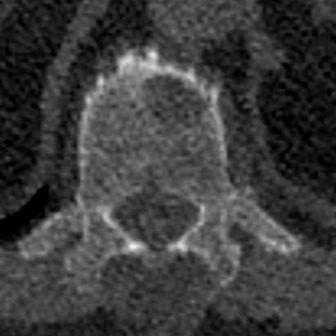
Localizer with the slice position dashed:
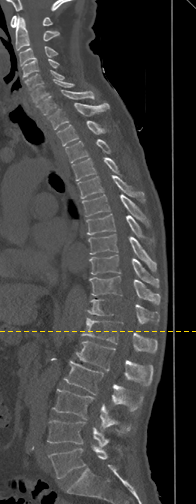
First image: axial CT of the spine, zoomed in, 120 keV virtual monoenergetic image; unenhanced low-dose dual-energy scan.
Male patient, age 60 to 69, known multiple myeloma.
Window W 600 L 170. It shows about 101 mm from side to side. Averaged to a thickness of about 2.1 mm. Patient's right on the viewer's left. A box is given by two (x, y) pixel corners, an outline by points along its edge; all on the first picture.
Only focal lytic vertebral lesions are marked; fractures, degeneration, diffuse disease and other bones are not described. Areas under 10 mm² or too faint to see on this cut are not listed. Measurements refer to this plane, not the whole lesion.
The slice passes through T12.
Spine lesions on this image:
| Finding | Size | Location |
|---|---|---|
| focal lytic lesion | 21 mm | outline (159, 75) (182, 82) (205, 101) (206, 109) (200, 116) (199, 123) (186, 127) (179, 125) (172, 133) (165, 131) (165, 126) (149, 109) (149, 103) (154, 98) (145, 85) (147, 79) |
| focal lytic lesion | 8 mm | (191, 154)-(210, 179) |